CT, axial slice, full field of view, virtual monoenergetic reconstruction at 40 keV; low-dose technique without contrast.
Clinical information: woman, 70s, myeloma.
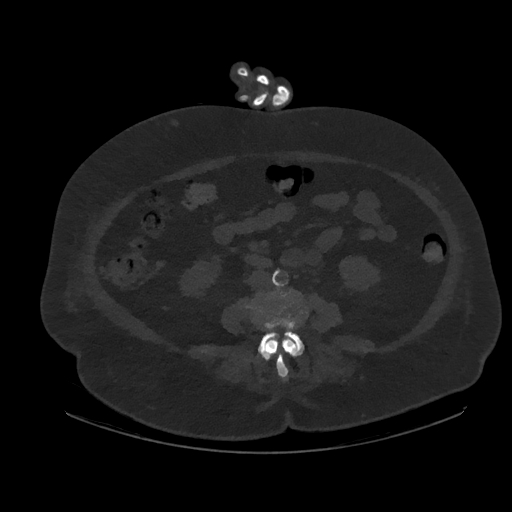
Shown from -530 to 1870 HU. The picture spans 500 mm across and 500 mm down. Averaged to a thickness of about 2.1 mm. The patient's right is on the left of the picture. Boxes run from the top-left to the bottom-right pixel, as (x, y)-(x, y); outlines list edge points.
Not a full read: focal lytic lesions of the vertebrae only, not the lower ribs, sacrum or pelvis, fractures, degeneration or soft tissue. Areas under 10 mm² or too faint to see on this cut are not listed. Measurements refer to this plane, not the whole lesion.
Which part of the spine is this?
Region: lumbar spine.
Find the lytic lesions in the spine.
No focal lytic lesion is marked on this image.